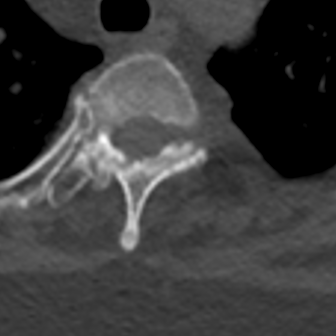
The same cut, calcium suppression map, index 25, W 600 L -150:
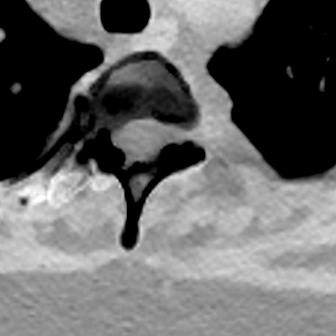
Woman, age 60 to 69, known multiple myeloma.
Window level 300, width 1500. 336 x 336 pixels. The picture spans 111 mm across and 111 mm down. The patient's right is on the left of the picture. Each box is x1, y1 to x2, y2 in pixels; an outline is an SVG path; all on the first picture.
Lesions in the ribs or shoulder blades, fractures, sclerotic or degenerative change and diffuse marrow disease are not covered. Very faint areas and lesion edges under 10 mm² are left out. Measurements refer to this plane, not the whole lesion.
Top picture: axial CT slice, enlarged on the vertebra, standard (polyenergetic) image; unenhanced low-dose dual-energy scan.
The slice lies in the thoracic spine.
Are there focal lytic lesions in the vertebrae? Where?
No lytic lesion was outlined on this cut.